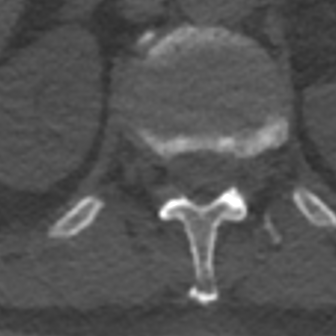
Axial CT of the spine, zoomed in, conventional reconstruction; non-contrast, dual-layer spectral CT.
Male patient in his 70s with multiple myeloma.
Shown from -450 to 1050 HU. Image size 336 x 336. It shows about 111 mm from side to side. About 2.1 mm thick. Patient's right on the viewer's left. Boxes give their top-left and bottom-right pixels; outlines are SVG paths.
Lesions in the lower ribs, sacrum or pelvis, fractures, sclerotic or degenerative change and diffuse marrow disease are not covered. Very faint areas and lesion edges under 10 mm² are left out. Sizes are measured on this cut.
The slice lies in the thoracic and lumbar spine.
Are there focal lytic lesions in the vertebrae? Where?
No lytic lesion is recorded on this cut.